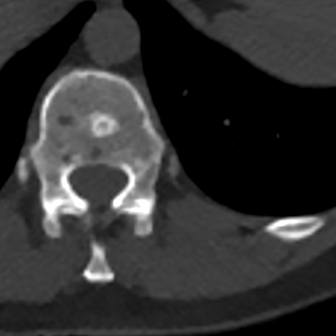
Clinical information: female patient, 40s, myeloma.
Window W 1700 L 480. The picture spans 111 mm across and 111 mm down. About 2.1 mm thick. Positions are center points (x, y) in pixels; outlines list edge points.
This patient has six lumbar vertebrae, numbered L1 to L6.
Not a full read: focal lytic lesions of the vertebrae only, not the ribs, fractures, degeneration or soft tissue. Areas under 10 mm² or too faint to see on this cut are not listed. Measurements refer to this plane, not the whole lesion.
Axial CT of the spine, zoomed in, virtual monoenergetic reconstruction at 40 keV; low-dose, no contrast.
Thoracic spine.
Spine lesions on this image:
[{"label": "osteolytic lesion", "size": "5 mm", "location": "center (64, 120)"}]